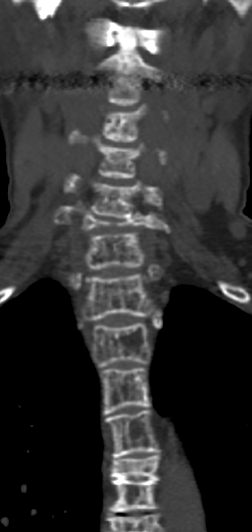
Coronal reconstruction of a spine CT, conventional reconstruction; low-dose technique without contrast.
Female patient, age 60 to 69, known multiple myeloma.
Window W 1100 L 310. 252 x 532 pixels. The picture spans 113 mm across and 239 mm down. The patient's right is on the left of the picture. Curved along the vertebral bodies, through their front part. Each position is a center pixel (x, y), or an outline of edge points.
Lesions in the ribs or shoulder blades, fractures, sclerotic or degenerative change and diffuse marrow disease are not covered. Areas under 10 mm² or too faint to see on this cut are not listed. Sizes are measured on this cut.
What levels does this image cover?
The image shows C1 to T7.
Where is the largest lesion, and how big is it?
18 x 9 mm focal lytic lesion, at center (110, 254).
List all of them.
- 18 x 9 mm focal lytic lesion, at center (110, 254).
- 7 x 6 mm focal lytic lesion, in 2 parts (size of the first), center (132, 301) and center (115, 303).
- 5 x 3 mm focal lytic lesion, at center (100, 353).
- 16 x 12 mm focal lytic lesion, at center (128, 342).
- 8 x 5 mm focal lytic lesion, in 2 parts (size of the first), center (127, 391) and center (114, 397).
- 14 x 8 mm focal lytic lesion, at center (139, 432).
- 8 x 5 mm focal lytic lesion, at center (133, 493).